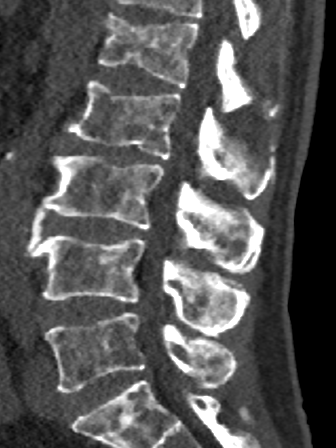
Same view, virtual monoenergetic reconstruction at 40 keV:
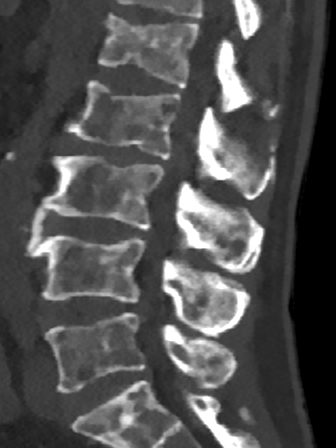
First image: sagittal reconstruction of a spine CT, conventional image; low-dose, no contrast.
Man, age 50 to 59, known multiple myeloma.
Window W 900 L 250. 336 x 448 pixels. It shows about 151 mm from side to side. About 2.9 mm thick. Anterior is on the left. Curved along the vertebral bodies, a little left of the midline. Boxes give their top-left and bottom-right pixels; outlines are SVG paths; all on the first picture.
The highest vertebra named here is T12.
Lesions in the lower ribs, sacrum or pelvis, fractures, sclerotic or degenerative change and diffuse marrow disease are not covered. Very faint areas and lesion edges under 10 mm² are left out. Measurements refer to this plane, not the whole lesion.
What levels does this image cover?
The image shows T12 to L5.
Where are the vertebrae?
T12: x1=117 y1=0 x2=260 y2=39; L1: x1=98 y1=15 x2=277 y2=116; L2: x1=68 y1=80 x2=272 y2=199; L3: x1=41 y1=155 x2=262 y2=272; L4: x1=30 y1=235 x2=248 y2=335; L5: x1=45 y1=314 x2=236 y2=393
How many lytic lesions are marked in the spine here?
Twelve focal lytic lesions.
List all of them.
Focal lytic lesion, 0.6 x 0.4 cm, at x1=113 y1=47 x2=124 y2=59.
Focal lytic lesion, 2.1 x 1.3 cm, outline M100 94H106L112 101L120 102V107L115 112L118 114L112 117V126L106 133V135L109 136L107 139H102L98 135L93 136L88 134L84 127L85 121L95 114L94 104Z; attenuation near 70 HU.
Focal lytic lesion, 0.6 x 0.5 cm, at x1=128 y1=126 x2=139 y2=137.
Focal lytic lesion, 1.0 x 0.8 cm, seen as 2 separate areas, of which the first was measured, x1=147 y1=131 x2=164 y2=148 and x1=161 y1=104 x2=175 y2=115; attenuation near 120 HU.
Focal lytic lesion, 3.0 x 2.1 cm, outline M94 164L107 168V181L126 180L132 188L118 193V200L113 208H105L101 201L100 189L106 184L92 183L89 210L82 211L68 202L70 200L68 187L74 182L81 181L82 178L77 176Z; attenuation near 80 HU.
Focal lytic lesion, 0.7 x 0.6 cm, at x1=231 y1=242 x2=243 y2=255.
Focal lytic lesion, 1.8 x 0.6 cm, seen as 2 separate areas, of which the first was measured, outline M58 267H80L95 269L96 271L91 273L94 278L93 280L84 279V273L72 274V278L64 279V273L58 271Z and x1=113 y1=279 x2=126 y2=292; attenuation near 70 HU.
Focal lytic lesion, 0.8 x 0.4 cm, at x1=64 y1=249 x2=80 y2=259.
Focal lytic lesion, 0.5 x 0.3 cm, at x1=198 y1=297 x2=205 y2=306.
Focal lytic lesion, 0.7 x 0.4 cm, seen as 2 separate areas, of which the first was measured, x1=58 y1=330 x2=69 y2=341 and x1=61 y1=349 x2=75 y2=359.
Focal lytic lesion, 2.6 x 1.8 cm, seen as 2 separate areas, of which the first was measured, outline M114 323H120L128 331L134 333L126 337L129 341L127 349L130 351L136 349L135 352L139 357V363L129 365L117 363L100 364L101 354L107 355L113 350L109 345L110 338L108 335L94 331V329H106L110 332L113 329L109 327Z and x1=77 y1=365 x2=93 y2=381; attenuation near 70 HU.
Focal lytic lesion, 0.5 x 0.4 cm, at x1=210 y1=356 x2=220 y2=364.